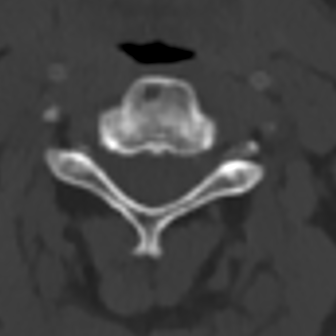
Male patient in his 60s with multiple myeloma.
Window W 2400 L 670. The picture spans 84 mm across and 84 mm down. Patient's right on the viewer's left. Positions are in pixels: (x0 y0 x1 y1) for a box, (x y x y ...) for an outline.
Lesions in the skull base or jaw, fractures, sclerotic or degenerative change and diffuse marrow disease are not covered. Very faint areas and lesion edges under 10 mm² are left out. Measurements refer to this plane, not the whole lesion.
Transverse CT image centered on the spine, 40 keV virtual monoenergetic image; non-contrast, dual-layer spectral CT.
Region: cervical spine.
Spine lesions on this image:
5 mm focal osteolytic lesion, at (143 87 160 98).
Summary: one focal osteolytic lesion.